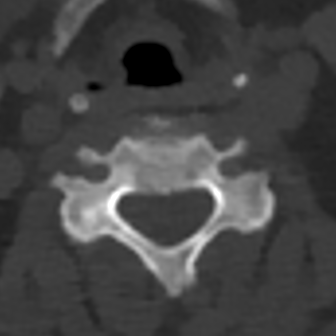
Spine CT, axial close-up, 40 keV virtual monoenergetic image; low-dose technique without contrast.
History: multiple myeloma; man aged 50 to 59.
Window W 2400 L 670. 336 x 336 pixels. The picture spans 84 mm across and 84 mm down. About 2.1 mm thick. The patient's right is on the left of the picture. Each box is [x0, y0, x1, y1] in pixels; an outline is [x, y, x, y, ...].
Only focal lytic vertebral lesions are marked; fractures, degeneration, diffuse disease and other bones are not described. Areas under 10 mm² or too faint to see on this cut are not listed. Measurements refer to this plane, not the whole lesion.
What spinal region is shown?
The slice lies in the cervical spine.
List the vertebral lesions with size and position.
No focal lytic lesion is marked on this image.